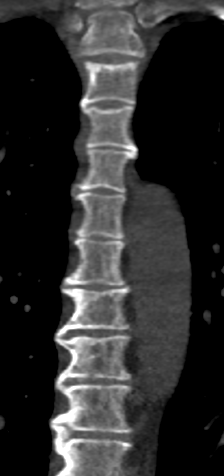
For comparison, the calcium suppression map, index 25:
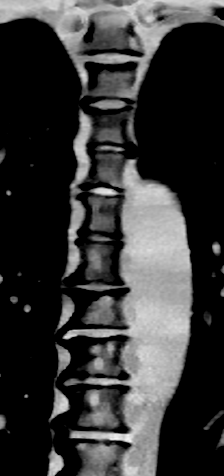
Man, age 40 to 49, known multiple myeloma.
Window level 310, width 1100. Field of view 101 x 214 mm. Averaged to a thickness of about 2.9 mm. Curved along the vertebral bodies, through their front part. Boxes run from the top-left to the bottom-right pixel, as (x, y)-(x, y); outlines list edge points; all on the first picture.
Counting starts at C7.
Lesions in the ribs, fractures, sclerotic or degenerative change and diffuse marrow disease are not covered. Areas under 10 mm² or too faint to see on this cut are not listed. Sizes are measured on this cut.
Top picture: spine CT, coronal reformat, conventional reconstruction; non-contrast, dual-layer spectral CT.
The image shows C7 to T10.
Spine lesions on this image:
[{"label": "focal lytic lesion", "size": "8 x 5 mm", "location": "(88, 245)-(99, 263)"},
{"label": "focal lytic lesion", "size": "4 x 3 mm", "location": "(90, 346)-(99, 352)"},
{"label": "focal lytic lesion", "size": "6 x 3 mm", "location": "(95, 358)-(102, 369)"},
{"label": "focal lytic lesion", "size": "5 x 3 mm", "location": "(107, 342)-(113, 352)"},
{"label": "focal lytic lesion", "size": "6 x 5 mm", "location": "(88, 391)-(98, 404)"}]